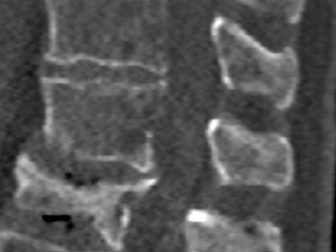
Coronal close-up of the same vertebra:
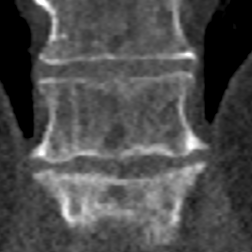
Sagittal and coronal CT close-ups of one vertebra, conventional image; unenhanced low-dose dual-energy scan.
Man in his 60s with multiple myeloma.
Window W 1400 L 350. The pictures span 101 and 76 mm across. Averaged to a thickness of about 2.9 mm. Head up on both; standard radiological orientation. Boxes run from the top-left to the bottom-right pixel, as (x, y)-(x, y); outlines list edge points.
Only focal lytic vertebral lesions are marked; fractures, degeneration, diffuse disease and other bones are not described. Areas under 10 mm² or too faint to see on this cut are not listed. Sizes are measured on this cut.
Region: thoracic and lumbar spine.
Centered on T12. Neighbors in view: T10, T11, L1 and L2.
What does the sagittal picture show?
- Osteolytic lesion, 9 x 6 mm, outline (132, 129) (140, 129) (145, 141) (137, 143) (132, 153) (127, 154) (120, 146) (124, 132).
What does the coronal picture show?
Osteolytic lesion, 8 x 5 mm, outline (117, 124) (124, 130) (119, 144) (115, 148) (105, 147) (104, 140) (108, 132).
Osteolytic lesion, 11 x 6 mm, outline (172, 101) (178, 110) (178, 123) (181, 126) (177, 136) (166, 134) (176, 129) (175, 116) (168, 122) (160, 121) (160, 112) (163, 109) (167, 110).
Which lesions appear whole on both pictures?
The lesion at (120, 129)-(145, 154) (sagittal) is the one at (104, 124)-(124, 148) (coronal): 8 mm front to back, 6 mm side to side, 8 mm tall.